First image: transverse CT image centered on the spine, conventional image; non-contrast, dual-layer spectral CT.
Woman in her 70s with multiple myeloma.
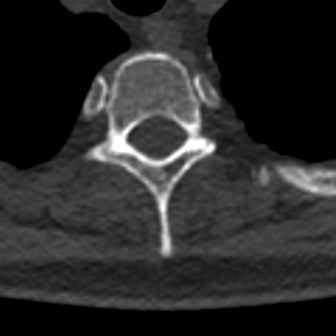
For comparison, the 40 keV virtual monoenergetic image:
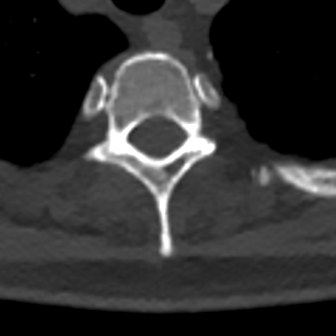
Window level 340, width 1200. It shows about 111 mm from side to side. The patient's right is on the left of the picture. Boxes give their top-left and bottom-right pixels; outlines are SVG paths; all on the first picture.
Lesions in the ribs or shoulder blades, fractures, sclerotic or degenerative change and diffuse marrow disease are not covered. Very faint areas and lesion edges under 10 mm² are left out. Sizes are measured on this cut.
Region: thoracic spine.
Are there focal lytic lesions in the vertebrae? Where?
Osteolytic lesion, 7 x 4 mm, at x1=165 y1=158 x2=183 y2=174.
Total: one osteolytic lesion.